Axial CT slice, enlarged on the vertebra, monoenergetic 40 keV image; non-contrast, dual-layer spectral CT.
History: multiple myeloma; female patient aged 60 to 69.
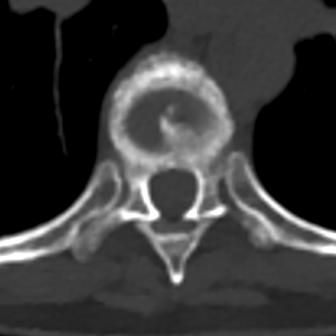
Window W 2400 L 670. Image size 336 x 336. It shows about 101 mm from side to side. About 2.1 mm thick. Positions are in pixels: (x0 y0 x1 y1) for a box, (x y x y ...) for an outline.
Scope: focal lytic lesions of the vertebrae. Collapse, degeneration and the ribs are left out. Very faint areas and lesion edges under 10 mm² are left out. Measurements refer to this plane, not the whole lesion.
Thoracic spine.
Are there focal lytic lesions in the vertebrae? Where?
No lytic lesion is recorded on this cut.